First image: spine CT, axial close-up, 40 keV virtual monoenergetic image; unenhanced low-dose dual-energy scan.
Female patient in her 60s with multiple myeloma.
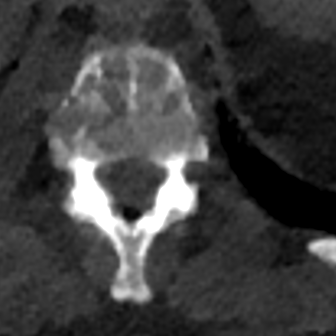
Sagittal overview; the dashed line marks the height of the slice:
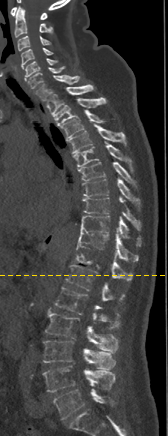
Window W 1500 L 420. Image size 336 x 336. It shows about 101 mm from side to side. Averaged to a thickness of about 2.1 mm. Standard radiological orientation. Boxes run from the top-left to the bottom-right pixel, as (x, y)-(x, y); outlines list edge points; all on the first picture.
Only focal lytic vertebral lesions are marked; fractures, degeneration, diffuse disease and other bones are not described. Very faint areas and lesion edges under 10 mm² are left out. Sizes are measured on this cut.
The slice cuts parts of T11 and T12.
Findings:
22 x 14 mm focal osteolytic lesion, outline (105, 90) (115, 90) (125, 103) (126, 122) (122, 132) (120, 120) (115, 118) (101, 133) (100, 138) (85, 137) (84, 127) (79, 125) (65, 142) (58, 122) (68, 107) (68, 98) (71, 96) (76, 100) (73, 109) (89, 113) (91, 118) (104, 116) (110, 111) (104, 97). 7 x 4 mm focal osteolytic lesion, at (162, 93)-(178, 115).
In all, two focal osteolytic lesions on this image. The largest measures 22 x 14 mm.